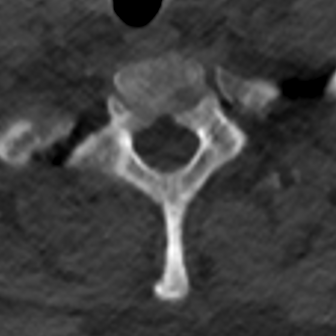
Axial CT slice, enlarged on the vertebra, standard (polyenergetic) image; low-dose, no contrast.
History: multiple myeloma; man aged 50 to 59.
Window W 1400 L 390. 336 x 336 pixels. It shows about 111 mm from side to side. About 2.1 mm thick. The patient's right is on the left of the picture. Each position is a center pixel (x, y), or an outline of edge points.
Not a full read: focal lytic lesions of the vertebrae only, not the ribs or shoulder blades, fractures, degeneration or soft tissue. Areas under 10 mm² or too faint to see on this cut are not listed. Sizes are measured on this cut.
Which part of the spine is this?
Region: cervical and thoracic spine.
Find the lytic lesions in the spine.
No lytic lesion is recorded on this cut.